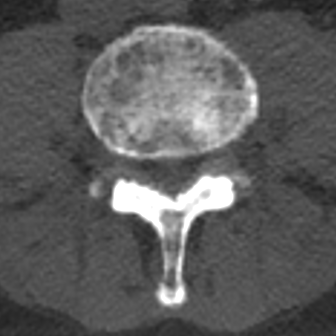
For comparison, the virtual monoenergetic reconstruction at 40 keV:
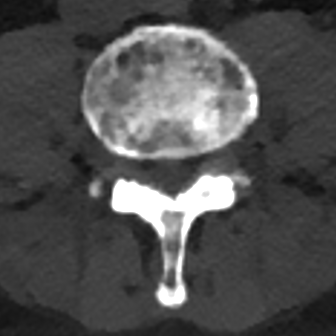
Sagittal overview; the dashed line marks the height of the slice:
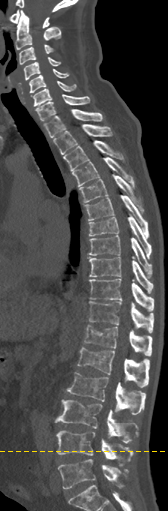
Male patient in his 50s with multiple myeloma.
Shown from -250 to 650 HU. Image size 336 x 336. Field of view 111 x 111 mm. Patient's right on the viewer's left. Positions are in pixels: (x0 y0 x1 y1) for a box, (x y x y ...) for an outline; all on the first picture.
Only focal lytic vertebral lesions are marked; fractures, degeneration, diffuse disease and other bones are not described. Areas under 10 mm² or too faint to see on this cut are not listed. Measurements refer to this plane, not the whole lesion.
Top picture: transverse CT image centered on the spine, monoenergetic 80 keV image; low-dose technique without contrast.
This is L4.
Lesions:
Focal lytic lesion, 16 x 8 mm, seen as 2 separate areas, of which the first was measured, outline (136 44 142 44 145 52 163 53 163 62 131 63 126 68 121 68 116 63 116 58 121 53 131 52) and outline (162 122 166 125 160 127 159 135 162 138 158 142 157 149 151 152 139 149 142 142 147 142 152 138 153 131 160 127). 12 x 5 mm focal lytic lesion, at (222 58 241 89).
Summary: two focal lytic lesions. Largest: 16 x 8 mm.